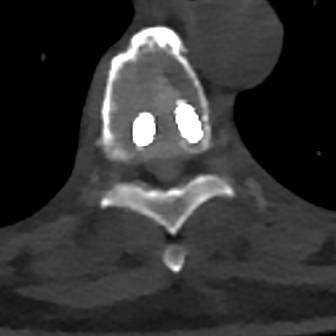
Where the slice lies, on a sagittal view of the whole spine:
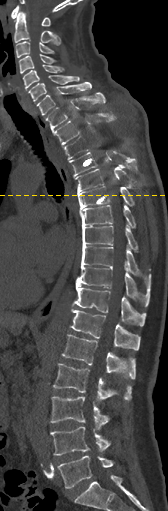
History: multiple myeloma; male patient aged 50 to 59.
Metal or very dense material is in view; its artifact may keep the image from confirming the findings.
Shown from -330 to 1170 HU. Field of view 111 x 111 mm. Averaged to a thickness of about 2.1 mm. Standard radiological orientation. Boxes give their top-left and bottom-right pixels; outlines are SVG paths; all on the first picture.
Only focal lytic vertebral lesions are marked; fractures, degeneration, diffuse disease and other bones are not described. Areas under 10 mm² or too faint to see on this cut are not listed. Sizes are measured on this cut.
First image: axial CT slice, enlarged on the vertebra, 40 keV virtual monoenergetic image; low-dose, no contrast.
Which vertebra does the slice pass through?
The slice cuts parts of T5 and T6.
T6 lies at x1=99 y1=27 x2=231 y2=232.
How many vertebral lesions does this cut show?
No lytic lesion is recorded on this cut.